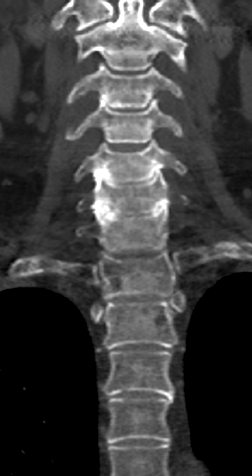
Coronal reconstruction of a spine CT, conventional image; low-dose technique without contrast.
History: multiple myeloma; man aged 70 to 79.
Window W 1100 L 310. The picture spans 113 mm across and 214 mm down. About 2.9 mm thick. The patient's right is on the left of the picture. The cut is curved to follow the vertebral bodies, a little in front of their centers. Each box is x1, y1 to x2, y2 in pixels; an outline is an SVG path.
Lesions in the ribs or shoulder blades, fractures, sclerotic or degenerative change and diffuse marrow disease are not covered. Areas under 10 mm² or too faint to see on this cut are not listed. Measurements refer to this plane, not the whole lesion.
Vertebrae in view: C1 to T5.
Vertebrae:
C1: x1=52 y1=0 x2=197 y2=34
C2: x1=76 y1=0 x2=185 y2=69
C3: x1=67 y1=64 x2=181 y2=108
C4: x1=65 y1=101 x2=181 y2=142
C5: x1=75 y1=140 x2=185 y2=182
C6: x1=78 y1=171 x2=187 y2=216
C7: x1=76 y1=206 x2=168 y2=251
T1: x1=98 y1=252 x2=174 y2=298
T2: x1=104 y1=301 x2=177 y2=347
T3: x1=104 y1=350 x2=174 y2=397
T4: x1=106 y1=398 x2=170 y2=442
T5: x1=108 y1=445 x2=168 y2=475
Recorded lesions:
[{"label": "focal lytic lesion", "size": "0.6 x 0.4 cm", "location": "x1=111 y1=278 x2=120 y2=289"},
{"label": "focal lytic lesion", "size": "0.7 x 0.4 cm", "location": "x1=156 y1=311 x2=165 y2=325"}]